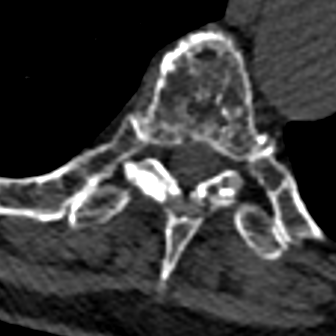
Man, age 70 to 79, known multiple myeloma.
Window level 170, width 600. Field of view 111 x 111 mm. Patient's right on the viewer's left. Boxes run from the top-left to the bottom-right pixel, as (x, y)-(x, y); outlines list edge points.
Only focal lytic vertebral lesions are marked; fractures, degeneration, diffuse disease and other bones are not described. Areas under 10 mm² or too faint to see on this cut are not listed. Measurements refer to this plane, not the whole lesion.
Axial CT slice, enlarged on the vertebra, conventional reconstruction; low-dose, no contrast.
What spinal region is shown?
The slice lies in the thoracic spine.
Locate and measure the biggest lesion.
- 26 mm focal osteolytic lesion, in 5 parts (size of the first), outline (179, 67) (191, 76) (195, 87) (192, 95) (199, 102) (206, 102) (211, 97) (215, 98) (219, 113) (227, 121) (226, 125) (219, 124) (213, 116) (197, 122) (187, 112) (189, 100) (185, 96) (176, 96) (171, 109) (163, 106) (160, 93) (166, 85) (166, 77), (222, 85)-(242, 107), (196, 49)-(215, 60), (237, 112)-(248, 131) and (231, 133)-(242, 146); attenuation near -10 HU.